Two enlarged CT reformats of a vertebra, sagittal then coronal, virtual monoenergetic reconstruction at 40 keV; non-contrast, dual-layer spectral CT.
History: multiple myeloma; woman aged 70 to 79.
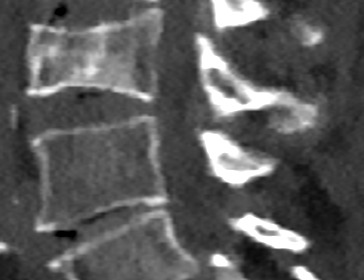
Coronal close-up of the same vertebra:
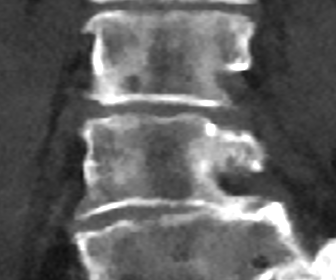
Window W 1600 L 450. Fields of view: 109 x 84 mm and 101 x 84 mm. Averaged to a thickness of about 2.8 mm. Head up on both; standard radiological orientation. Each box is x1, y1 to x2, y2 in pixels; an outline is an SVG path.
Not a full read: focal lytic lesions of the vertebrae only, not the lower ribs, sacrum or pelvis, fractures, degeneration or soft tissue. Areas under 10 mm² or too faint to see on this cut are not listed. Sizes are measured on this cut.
The pictures show the lumbar spine.
The pictures are centered on L4. Neighbors in view: L2, L3 and L5.
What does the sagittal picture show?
| Finding | Size | Location |
|---|---|---|
| lytic lesion | 22 x 11 mm | outline M142 123L147 136L150 172L156 176L153 180V192L144 195L137 192L127 193L119 184L123 180L121 168L125 171L123 175L131 178L142 167L136 162V153L130 139L138 133L139 125Z |
| lytic lesion | partly shown | x1=74 y1=261 x2=88 y2=279 |
| lytic lesion | 8 x 4 mm | x1=155 y1=242 x2=177 y2=265 |
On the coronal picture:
| Label | Size on this cut | Position |
|---|---|---|
| lytic lesion | 23 x 11 mm | outline M159 125L163 127V133L172 135L179 145L178 150H173L171 158L166 163L171 177L177 172L190 184L191 192L184 197H162L155 194L158 172L150 171L146 163L149 143L154 139Z |
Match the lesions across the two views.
The lesion at x1=119 y1=123 x2=156 y2=195 (sagittal) is the one at x1=146 y1=125 x2=191 y2=198 (coronal): 11 mm front to back, 14 mm side to side, 22 mm tall.